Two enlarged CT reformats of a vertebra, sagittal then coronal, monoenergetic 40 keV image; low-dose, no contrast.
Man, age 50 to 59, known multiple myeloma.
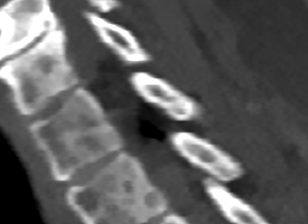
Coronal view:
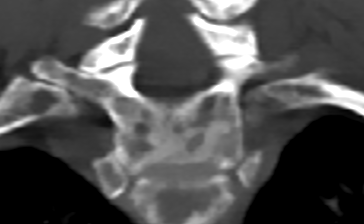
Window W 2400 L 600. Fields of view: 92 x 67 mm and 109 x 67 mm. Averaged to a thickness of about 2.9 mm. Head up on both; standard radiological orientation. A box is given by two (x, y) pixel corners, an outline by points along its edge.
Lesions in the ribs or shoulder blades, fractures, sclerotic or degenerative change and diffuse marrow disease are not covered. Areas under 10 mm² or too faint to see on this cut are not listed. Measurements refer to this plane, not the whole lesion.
Region: cervical and thoracic spine.
Centered on T1. Also in view: C6, C7, T2 and T3.
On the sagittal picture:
Focal lytic lesion, 6 x 3 mm, at (24, 83)-(35, 101).
Focal lytic lesion, 9 x 4 mm, outline (46, 125) (51, 125) (55, 139) (61, 146) (58, 153) (50, 149) (40, 134) (40, 130).
Focal lytic lesion, 8 x 4 mm, at (77, 137)-(102, 150).
Focal lytic lesion, 7 x 6 mm, at (78, 187)-(99, 210).
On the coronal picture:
- Focal lytic lesion, 7 x 4 mm, at (128, 141)-(151, 154).
- Focal lytic lesion, 7 x 4 mm, at (186, 133)-(203, 151).
- Focal lytic lesion, 10 x 4 mm, seen as 2 separate areas, of which the first was measured, (194, 96)-(213, 126) and (220, 141)-(236, 156).
- Focal lytic lesion, partly visible, at (157, 185)-(219, 223).
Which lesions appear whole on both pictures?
Sagittal (77, 137)-(102, 150) matches coronal (186, 133)-(203, 151); AP 8 mm, transverse 5 mm, craniocaudal 6 mm.